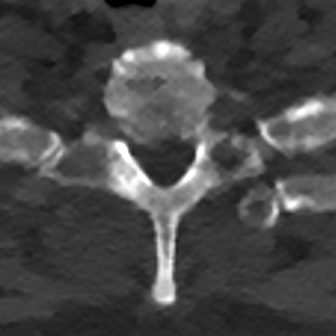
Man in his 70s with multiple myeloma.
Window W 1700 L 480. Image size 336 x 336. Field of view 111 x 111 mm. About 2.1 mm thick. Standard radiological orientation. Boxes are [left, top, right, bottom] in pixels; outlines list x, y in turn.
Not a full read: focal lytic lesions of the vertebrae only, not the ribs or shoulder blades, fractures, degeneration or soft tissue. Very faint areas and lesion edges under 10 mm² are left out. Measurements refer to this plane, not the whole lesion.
Spine CT, axial close-up, monoenergetic 40 keV image; low-dose technique without contrast.
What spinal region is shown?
The slice lies in the cervical and thoracic spine.
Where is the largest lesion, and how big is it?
- Osteolytic lesion, 7 x 5 mm, at [217, 153, 238, 167].